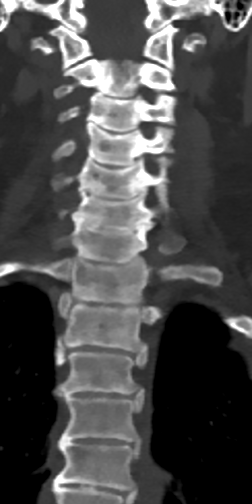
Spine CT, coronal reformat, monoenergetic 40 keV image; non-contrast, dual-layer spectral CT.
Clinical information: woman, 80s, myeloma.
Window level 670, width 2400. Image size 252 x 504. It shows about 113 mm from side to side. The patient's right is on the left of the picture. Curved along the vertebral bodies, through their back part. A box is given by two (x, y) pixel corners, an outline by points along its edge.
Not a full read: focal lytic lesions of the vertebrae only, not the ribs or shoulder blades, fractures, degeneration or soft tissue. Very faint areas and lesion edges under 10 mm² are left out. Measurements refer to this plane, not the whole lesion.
The image shows C1 to T6.
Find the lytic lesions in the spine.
No lytic lesion was outlined on this cut.